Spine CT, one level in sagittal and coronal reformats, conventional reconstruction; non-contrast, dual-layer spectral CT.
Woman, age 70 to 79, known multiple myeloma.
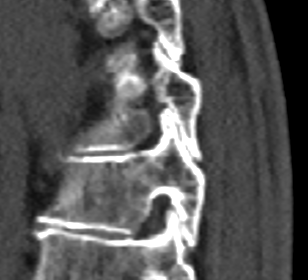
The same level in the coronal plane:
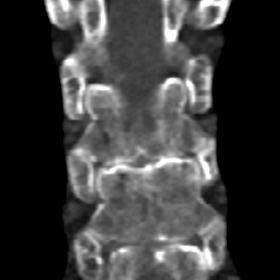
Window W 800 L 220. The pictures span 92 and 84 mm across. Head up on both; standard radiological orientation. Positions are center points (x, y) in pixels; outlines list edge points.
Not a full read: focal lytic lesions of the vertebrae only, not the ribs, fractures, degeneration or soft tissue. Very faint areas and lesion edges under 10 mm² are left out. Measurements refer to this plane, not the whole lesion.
Thoracic spine.
The pictures are centered on T7. Neighbors in view: T6, T8 and T9.
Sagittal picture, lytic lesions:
- 8 x 5 mm lytic lesion, outline (136, 117) (143, 119) (143, 131) (134, 139) (125, 139) (122, 134).
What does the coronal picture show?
8 x 4 mm lytic lesion, at center (102, 132).
7 x 3 mm lytic lesion, at center (186, 134).
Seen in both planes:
Sagittal center (132, 128) matches coronal center (186, 134); AP 6 mm, transverse 3 mm, craniocaudal 7 mm.